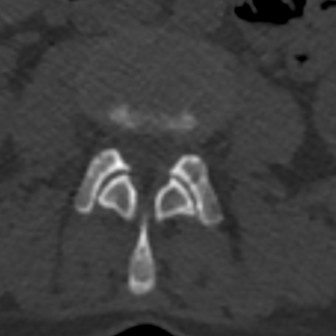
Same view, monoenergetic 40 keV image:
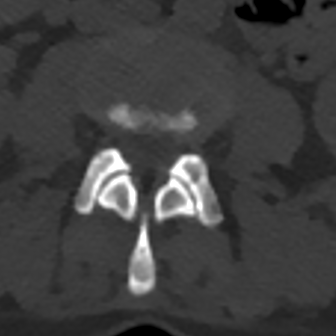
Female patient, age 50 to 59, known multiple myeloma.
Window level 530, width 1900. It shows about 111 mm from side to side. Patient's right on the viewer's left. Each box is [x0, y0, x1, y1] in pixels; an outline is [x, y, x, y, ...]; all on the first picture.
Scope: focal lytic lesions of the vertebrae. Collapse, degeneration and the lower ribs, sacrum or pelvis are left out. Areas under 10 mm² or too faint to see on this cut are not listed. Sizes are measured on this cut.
First image: axial CT slice, enlarged on the vertebra, conventional image; non-contrast, dual-layer spectral CT.
Region: lumbar spine.
Levels in the slice: L3 and L4.
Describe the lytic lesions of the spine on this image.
No lytic lesion was outlined on this cut.